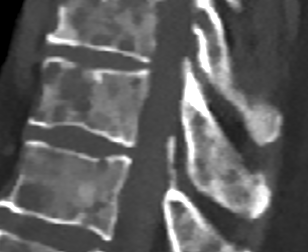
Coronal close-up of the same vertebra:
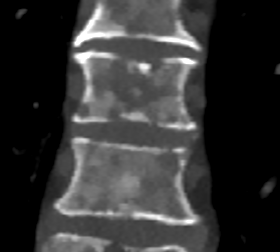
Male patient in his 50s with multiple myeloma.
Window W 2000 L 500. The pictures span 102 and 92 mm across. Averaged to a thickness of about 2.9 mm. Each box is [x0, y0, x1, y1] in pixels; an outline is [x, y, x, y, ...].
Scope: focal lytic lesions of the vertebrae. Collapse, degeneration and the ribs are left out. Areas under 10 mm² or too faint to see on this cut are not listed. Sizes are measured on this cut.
Two enlarged CT reformats of a vertebra, sagittal then coronal, 40 keV virtual monoenergetic image; unenhanced low-dose dual-energy scan.
The pictures show the thoracic spine.
Centered on T10. Also in view: T9, T11 and T12.
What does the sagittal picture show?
Partly shown focal lytic lesion, in 4 parts, outline [117, 0, 146, 0, 146, 2, 142, 6, 128, 6, 120, 12, 114, 12, 113, 20, 120, 27, 119, 32, 114, 33, 107, 25, 110, 20, 105, 13, 117, 5], [73, 8, 88, 33], [119, 36, 134, 50] and [90, 35, 112, 43].
5 x 4 mm focal lytic lesion, at [46, 64, 60, 77].
17 x 10 mm focal lytic lesion, in 2 parts (size of the first), outline [71, 69, 79, 69, 91, 84, 87, 97, 89, 109, 85, 119, 72, 108, 71, 101, 61, 96, 61, 79] and [55, 106, 64, 121].
11 x 8 mm focal lytic lesion, outline [39, 180, 42, 187, 39, 198, 41, 211, 20, 206, 20, 186, 34, 184].
4 x 4 mm focal lytic lesion, at [96, 159, 107, 170].
Partly shown focal lytic lesion, at [0, 239, 30, 251].
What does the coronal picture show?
Partly shown focal lytic lesion, outline [104, 0, 127, 0, 129, 5, 125, 13, 132, 18, 144, 13, 142, 22, 150, 31, 129, 35, 128, 27, 124, 23, 110, 18, 114, 8, 106, 5].
4 x 3 mm focal lytic lesion, at [77, 106, 88, 115].
27 x 15 mm focal lytic lesion, outline [117, 60, 124, 61, 128, 72, 141, 73, 156, 86, 169, 84, 172, 88, 171, 94, 163, 95, 157, 101, 150, 101, 150, 114, 143, 110, 127, 111, 123, 101, 118, 100, 111, 90, 96, 88, 93, 79, 105, 74, 110, 65].
8 x 6 mm focal lytic lesion, in 2 parts (size of the first), outline [164, 153, 174, 153, 177, 156, 175, 172, 160, 166, 158, 157] and [143, 177, 171, 190].
Partly shown focal lytic lesion, at [104, 242, 124, 251].